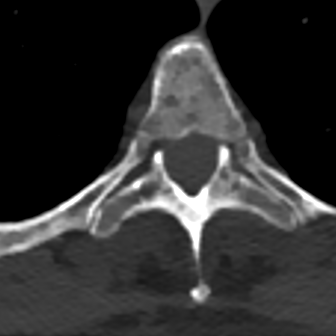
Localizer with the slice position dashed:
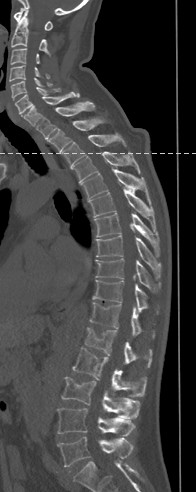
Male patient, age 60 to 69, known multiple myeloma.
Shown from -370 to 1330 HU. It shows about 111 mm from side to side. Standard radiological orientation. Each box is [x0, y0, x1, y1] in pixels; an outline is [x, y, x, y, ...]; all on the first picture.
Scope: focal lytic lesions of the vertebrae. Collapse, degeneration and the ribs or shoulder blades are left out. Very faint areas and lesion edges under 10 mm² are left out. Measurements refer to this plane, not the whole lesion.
Top picture: transverse CT image centered on the spine, virtual monoenergetic reconstruction at 40 keV; low-dose technique without contrast.
The slice cuts parts of T3 and T4.
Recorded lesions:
Osteolytic lesion, 5 by 4 mm, at [163, 95, 177, 106]. 8 by 4 mm osteolytic lesion, at [225, 107, 239, 130].
Summary: two osteolytic lesions. Largest: 8 by 4 mm.